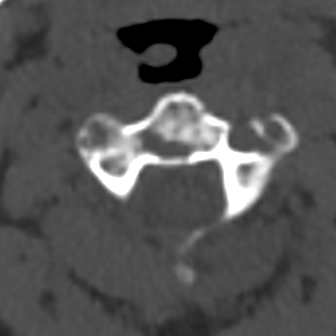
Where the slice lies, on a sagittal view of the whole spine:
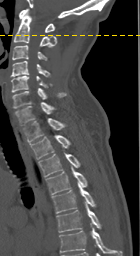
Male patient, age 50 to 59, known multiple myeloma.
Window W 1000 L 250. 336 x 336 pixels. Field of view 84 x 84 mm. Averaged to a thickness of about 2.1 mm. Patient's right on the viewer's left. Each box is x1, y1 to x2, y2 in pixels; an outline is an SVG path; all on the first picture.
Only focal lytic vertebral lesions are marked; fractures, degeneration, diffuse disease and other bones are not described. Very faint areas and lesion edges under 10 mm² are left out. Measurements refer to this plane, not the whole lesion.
First image: axial CT slice, enlarged on the vertebra, standard (polyenergetic) image; unenhanced low-dose dual-energy scan.
The slice passes through C2.
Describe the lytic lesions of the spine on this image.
13 x 5 mm osteolytic lesion, at x1=142 y1=129 x2=192 y2=155.
In all, one osteolytic lesion on this image.